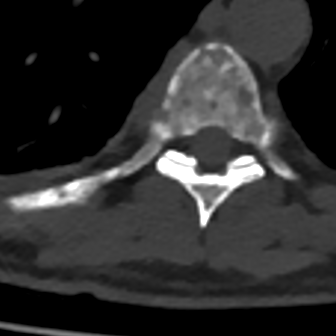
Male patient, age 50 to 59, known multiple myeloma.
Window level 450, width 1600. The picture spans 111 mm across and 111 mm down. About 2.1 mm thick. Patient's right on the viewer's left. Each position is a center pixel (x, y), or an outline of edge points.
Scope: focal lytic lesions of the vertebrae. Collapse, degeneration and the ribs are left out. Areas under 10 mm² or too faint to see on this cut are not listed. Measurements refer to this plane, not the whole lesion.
Transverse CT image centered on the spine, 40 keV virtual monoenergetic image; low-dose, no contrast.
Region: thoracic spine.
Levels in the slice: T6 and T7.
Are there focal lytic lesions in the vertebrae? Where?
Focal lytic lesion, 5 mm, at center (162, 116). Focal lytic lesion, 12 mm, at center (213, 57). Focal lytic lesion, 6 mm, at center (245, 96).
In all, three focal lytic lesions on this image. Largest: 12 mm.